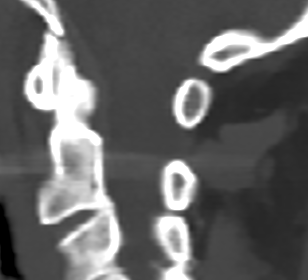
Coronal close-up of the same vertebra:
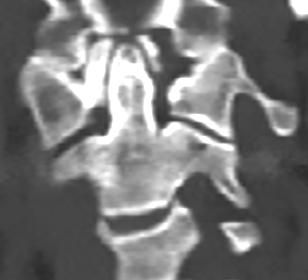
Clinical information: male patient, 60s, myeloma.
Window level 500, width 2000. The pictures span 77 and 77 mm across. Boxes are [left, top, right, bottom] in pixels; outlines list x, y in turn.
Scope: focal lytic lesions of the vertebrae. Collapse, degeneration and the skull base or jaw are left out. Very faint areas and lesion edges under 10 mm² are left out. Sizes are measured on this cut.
Two enlarged CT reformats of a vertebra, sagittal then coronal, virtual monoenergetic reconstruction at 40 keV; non-contrast, dual-layer spectral CT.
Region: cervical spine.
The pictures are centered on C2. Neighbors in view: C1 and C3.
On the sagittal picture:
No lytic lesion is recorded on this cut.
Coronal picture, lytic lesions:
No lytic lesion is recorded on this cut.